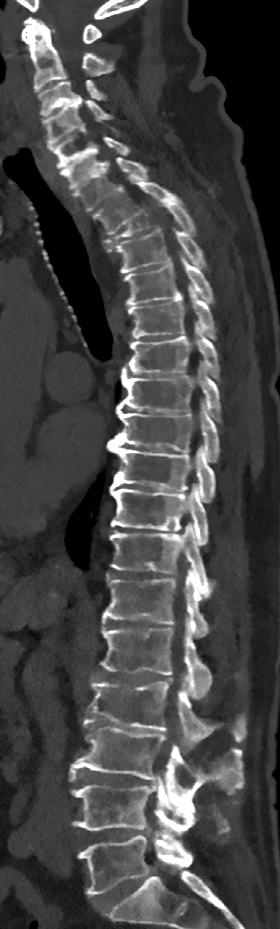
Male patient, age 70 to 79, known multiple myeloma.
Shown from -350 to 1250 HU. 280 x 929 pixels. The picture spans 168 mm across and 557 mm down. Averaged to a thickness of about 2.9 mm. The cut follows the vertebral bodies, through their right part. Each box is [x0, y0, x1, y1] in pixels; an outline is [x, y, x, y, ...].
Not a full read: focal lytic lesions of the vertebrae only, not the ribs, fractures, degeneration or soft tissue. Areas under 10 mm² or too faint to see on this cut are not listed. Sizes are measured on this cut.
Spine CT, sagittal reformat, 40 keV virtual monoenergetic image; low-dose technique without contrast.
Vertebrae in view: C1 to L5.
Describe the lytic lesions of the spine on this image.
[{"label": "focal osteolytic lesion", "size": "10 mm", "location": "[37, 59, 53, 68]"},
{"label": "focal osteolytic lesion", "size": "8 mm", "location": "[52, 123, 62, 135]"},
{"label": "focal osteolytic lesion", "size": "16 mm", "location": "[64, 133, 86, 155]"},
{"label": "focal osteolytic lesion", "size": "17 mm", "location": "[125, 495, 153, 511]"},
{"label": "focal osteolytic lesion", "size": "7 mm", "location": "[98, 699, 104, 710]"},
{"label": "focal osteolytic lesion", "size": "12 mm", "location": "[177, 769, 194, 785]"},
{"label": "focal osteolytic lesion", "size": "14 mm", "location": "[92, 848, 107, 870]"}]